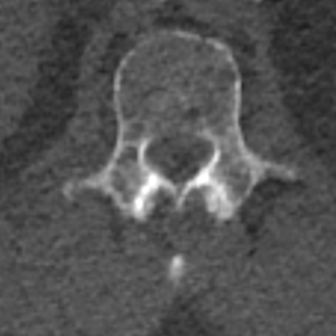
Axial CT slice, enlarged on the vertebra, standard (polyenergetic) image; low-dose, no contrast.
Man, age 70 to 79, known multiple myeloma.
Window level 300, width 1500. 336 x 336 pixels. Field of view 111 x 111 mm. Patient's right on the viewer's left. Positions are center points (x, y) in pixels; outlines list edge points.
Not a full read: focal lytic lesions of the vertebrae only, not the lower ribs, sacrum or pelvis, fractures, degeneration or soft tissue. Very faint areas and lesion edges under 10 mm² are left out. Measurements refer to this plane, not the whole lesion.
Region: thoracic and lumbar spine.
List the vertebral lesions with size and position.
- Lytic lesion, 7 mm, at center (189, 115).